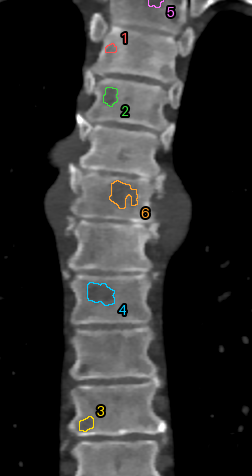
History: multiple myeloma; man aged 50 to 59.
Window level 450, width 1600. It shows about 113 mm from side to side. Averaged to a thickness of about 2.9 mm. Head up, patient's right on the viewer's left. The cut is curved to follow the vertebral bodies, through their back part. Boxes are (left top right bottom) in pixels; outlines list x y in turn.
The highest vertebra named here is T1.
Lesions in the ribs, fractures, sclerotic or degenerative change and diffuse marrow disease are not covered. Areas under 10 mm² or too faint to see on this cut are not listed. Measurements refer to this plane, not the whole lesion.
Coronal CT reformat of the spine, monoenergetic 40 keV image; low-dose, no contrast.
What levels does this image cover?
Levels shown: T1 to T10.
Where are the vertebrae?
T1: (110 0 186 32); T2: (93 27 176 81); T3: (86 79 165 129); T4: (80 126 157 175); T5: (71 173 150 221); T6: (69 221 150 270); T7: (71 275 150 323); T8: (69 328 157 379); T9: (69 383 165 435); T10: (73 441 159 475)
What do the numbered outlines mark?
1. 5 x 3 mm osteolytic lesion, at (106 44 115 51).
2. 8 x 6 mm osteolytic lesion, at (104 88 116 105).
3. 7 x 5 mm osteolytic lesion, at (80 417 92 430).
4. 14 x 9 mm osteolytic lesion, at (88 283 113 304).
5. Partly shown osteolytic lesion, at (149 0 162 6).
6. 14 x 10 mm osteolytic lesion, at (110 181 136 207).